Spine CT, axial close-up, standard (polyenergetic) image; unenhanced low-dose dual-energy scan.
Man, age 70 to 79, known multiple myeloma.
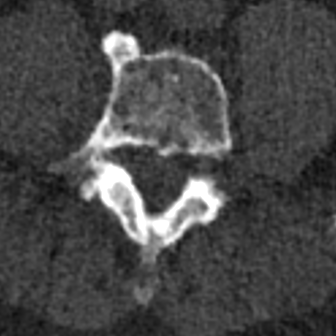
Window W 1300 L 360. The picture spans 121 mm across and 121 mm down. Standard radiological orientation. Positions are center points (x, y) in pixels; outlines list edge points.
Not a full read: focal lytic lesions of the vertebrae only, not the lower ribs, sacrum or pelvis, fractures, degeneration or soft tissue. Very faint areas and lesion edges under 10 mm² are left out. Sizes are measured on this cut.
Region: lumbar spine.
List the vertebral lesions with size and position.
[{"label": "osteolytic lesion", "size": "7 x 6 mm", "location": "center (121, 106)"},
{"label": "osteolytic lesion", "size": "7 x 4 mm", "location": "seen as 2 separate areas, of which the first was measured, center (154, 74) and center (175, 66)"},
{"label": "osteolytic lesion", "size": "8 x 5 mm", "location": "center (168, 136)"}]